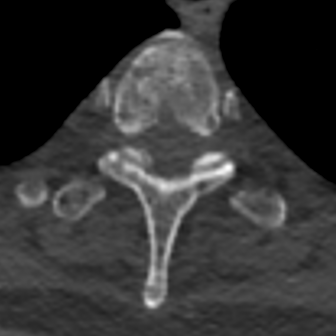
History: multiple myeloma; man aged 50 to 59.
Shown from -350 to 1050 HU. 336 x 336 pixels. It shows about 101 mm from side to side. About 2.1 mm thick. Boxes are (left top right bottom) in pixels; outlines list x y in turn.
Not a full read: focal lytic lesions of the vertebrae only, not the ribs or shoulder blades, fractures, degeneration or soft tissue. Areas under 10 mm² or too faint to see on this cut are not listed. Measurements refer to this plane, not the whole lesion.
Transverse CT image centered on the spine, conventional image; low-dose technique without contrast.
Region: thoracic spine.
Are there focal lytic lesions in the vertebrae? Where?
[{"label": "osteolytic lesion", "size": "6 x 3 mm", "location": "(135 67 153 76)"},
{"label": "osteolytic lesion", "size": "7 x 5 mm", "location": "(158 100 175 122)"}]